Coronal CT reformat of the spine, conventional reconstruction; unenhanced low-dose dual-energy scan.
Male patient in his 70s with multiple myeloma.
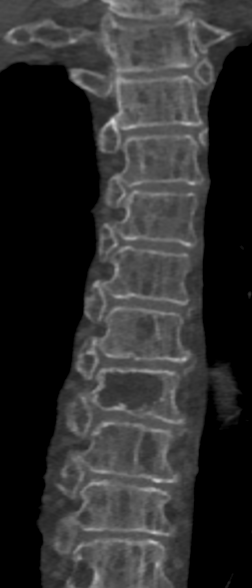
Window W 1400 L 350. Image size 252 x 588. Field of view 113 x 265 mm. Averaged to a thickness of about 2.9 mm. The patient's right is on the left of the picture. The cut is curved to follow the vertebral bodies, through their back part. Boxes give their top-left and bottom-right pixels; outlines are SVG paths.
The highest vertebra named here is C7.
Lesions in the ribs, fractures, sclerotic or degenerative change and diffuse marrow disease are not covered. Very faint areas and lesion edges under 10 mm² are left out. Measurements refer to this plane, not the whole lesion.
The image shows C7 to T10.
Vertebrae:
C7: x1=59 y1=0 x2=198 y2=19; T1: x1=103 y1=15 x2=197 y2=72; T2: x1=113 y1=75 x2=201 y2=129; T3: x1=122 y1=135 x2=202 y2=185; T4: x1=117 y1=190 x2=196 y2=245; T5: x1=106 y1=246 x2=189 y2=303; T6: x1=99 y1=307 x2=187 y2=360; T7: x1=92 y1=367 x2=181 y2=423; T8: x1=84 y1=422 x2=174 y2=482; T9: x1=73 y1=482 x2=170 y2=534; T10: x1=67 y1=540 x2=172 y2=587
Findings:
4 mm focal lytic lesion, at x1=111 y1=30 x2=120 y2=36. Focal lytic lesion, 5 mm, seen as 2 separate areas, of which the first was measured, x1=131 y1=55 x2=142 y2=64 and x1=134 y1=40 x2=144 y2=50. Focal lytic lesion, 14 mm, at x1=175 y1=25 x2=189 y2=55. Focal lytic lesion, 7 mm, at x1=137 y1=91 x2=148 y2=103. Focal lytic lesion, 6 mm, at x1=165 y1=90 x2=172 y2=100. Focal lytic lesion, 8 mm, at x1=127 y1=145 x2=137 y2=162. Focal lytic lesion, 5 mm, at x1=145 y1=156 x2=152 y2=166. Focal lytic lesion, 6 mm, seen as 2 separate areas, of which the first was measured, x1=176 y1=149 x2=185 y2=160 and x1=173 y1=168 x2=179 y2=175. 8 mm focal lytic lesion, at x1=135 y1=217 x2=144 y2=232. Focal lytic lesion, 8 mm, at x1=162 y1=205 x2=176 y2=216. Focal lytic lesion, 6 mm, at x1=178 y1=223 x2=187 y2=235. Focal lytic lesion, 7 mm, seen as 3 separate areas, of which the first was measured, x1=142 y1=280 x2=152 y2=294, x1=130 y1=272 x2=137 y2=288 and x1=171 y1=262 x2=176 y2=272. Focal lytic lesion, 14 mm, seen as 2 separate areas, of which the first was measured, x1=137 y1=316 x2=163 y2=339 and x1=171 y1=329 x2=175 y2=354. Focal lytic lesion, 29 mm, outline M108 373L155 375L161 381V394L151 405H142L135 409H129L121 401L113 405H102L99 393L106 387Z. 16 mm focal lytic lesion, at x1=138 y1=433 x2=156 y2=467. Focal lytic lesion, 6 mm, at x1=78 y1=512 x2=90 y2=523. 6 mm focal lytic lesion, at x1=121 y1=492 x2=126 y2=504. Focal lytic lesion, partly visible, at x1=73 y1=561 x2=92 y2=587. Focal lytic lesion, 6 mm, at x1=145 y1=563 x2=152 y2=575.
Total: 19 focal lytic lesions.